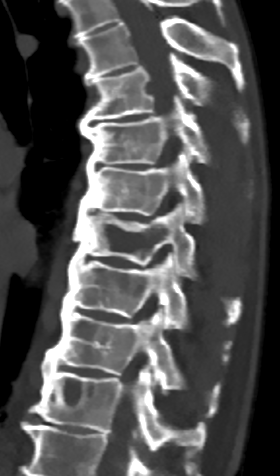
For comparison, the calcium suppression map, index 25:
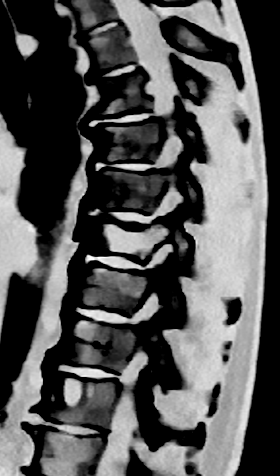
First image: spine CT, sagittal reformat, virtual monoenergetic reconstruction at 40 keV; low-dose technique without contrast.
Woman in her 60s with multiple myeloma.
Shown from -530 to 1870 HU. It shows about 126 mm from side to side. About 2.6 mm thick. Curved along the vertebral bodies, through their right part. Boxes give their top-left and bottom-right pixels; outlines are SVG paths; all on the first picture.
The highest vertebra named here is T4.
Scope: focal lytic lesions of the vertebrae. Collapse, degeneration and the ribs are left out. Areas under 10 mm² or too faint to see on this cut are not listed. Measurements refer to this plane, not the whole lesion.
Levels shown: T4 to L1.
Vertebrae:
T4: x1=63 y1=0 x2=221 y2=37; T5: x1=79 y1=18 x2=243 y2=84; T6: x1=79 y1=55 x2=247 y2=133; T7: x1=83 y1=98 x2=208 y2=172; T8: x1=75 y1=153 x2=205 y2=230; T9: x1=69 y1=206 x2=239 y2=324; T10: x1=63 y1=256 x2=188 y2=329; T11: x1=44 y1=310 x2=220 y2=415; T12: x1=30 y1=363 x2=206 y2=456; L1: x1=21 y1=422 x2=199 y2=475
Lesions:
27 by 14 mm osteolytic lesion, at x1=105 y1=224 x2=165 y2=254. 10 by 7 mm osteolytic lesion, at x1=77 y1=321 x2=94 y2=340. 13 by 8 mm osteolytic lesion, at x1=65 y1=379 x2=81 y2=407.
In all, three osteolytic lesions on this image. The largest measures 27 by 14 mm.